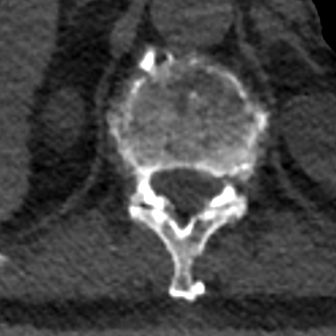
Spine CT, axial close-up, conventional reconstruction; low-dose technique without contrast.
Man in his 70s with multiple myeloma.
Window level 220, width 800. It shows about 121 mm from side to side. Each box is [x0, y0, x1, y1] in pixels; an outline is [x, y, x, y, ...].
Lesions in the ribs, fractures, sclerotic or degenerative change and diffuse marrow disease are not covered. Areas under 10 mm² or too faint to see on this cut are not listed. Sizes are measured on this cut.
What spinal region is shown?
The slice lies in the thoracic spine.
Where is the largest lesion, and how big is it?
- 20 by 13 mm focal lytic lesion, outline [197, 69, 203, 69, 208, 74, 216, 76, 222, 83, 222, 94, 219, 97, 201, 95, 193, 89, 187, 95, 187, 110, 180, 114, 172, 102, 174, 91, 168, 85, 183, 77, 192, 76].